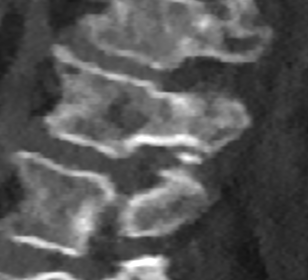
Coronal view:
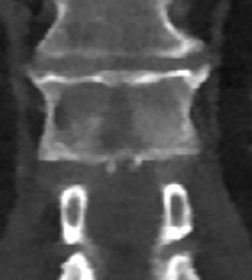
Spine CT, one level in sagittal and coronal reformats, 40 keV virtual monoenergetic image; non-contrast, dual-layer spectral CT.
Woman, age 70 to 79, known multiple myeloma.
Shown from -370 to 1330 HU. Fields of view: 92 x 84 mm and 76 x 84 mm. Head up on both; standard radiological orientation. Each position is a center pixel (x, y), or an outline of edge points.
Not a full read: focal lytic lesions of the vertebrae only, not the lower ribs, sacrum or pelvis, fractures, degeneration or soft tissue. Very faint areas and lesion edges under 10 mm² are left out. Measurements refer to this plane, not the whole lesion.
The pictures show the thoracic and lumbar spine.
Centered on T12. Also in view: T11, L1 and L2.
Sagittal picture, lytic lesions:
Focal osteolytic lesion, 8 x 4 mm, at center (237, 42).
Focal osteolytic lesion, 12 x 6 mm, outline (113, 104) (120, 106) (120, 114) (125, 121) (142, 120) (143, 123) (131, 132) (125, 133) (121, 127) (105, 118).
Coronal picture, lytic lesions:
- Focal osteolytic lesion, 6 x 3 mm, at center (60, 116).
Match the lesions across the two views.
Sagittal center (124, 118) matches coronal center (60, 116); AP 12 mm, transverse 3 mm, craniocaudal 9 mm.